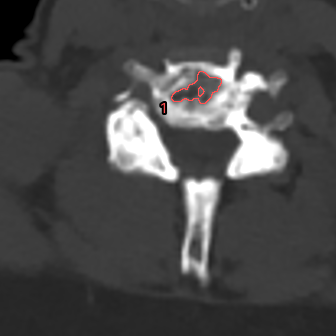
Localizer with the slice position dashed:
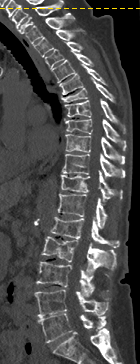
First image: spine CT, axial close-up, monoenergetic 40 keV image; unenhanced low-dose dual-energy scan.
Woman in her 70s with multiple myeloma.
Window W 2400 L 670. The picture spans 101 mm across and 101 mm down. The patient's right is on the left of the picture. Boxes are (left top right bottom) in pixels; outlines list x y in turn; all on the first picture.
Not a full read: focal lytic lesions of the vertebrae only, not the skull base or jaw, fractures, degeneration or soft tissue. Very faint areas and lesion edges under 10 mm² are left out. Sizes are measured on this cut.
Levels in the slice: C5, C6 and C7.
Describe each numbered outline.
1. 16 mm focal lytic lesion, outline (200 72 209 78 220 80 216 90 212 91 204 102 198 97 174 100 173 95 183 89 187 90 198 80).